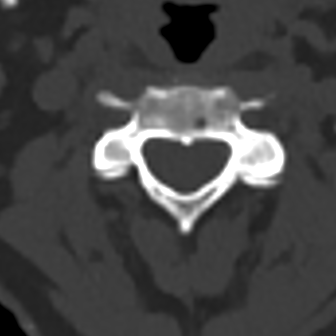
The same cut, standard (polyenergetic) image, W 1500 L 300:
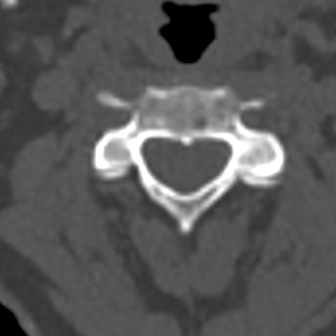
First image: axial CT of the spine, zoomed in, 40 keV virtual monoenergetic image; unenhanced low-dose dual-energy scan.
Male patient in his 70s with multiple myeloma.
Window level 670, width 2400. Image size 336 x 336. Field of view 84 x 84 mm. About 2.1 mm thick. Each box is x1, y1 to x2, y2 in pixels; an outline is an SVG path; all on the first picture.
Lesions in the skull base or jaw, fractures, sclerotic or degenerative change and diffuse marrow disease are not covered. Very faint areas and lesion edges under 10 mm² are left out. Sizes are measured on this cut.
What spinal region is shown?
The slice lies in the cervical spine.
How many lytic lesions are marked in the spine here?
No focal lytic lesion is marked on this image.